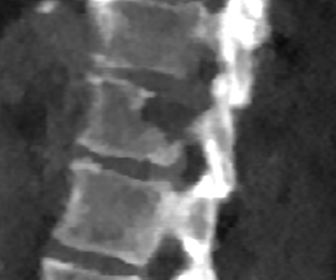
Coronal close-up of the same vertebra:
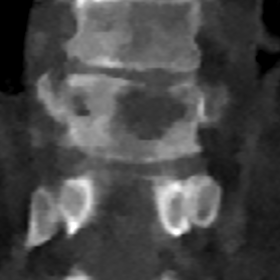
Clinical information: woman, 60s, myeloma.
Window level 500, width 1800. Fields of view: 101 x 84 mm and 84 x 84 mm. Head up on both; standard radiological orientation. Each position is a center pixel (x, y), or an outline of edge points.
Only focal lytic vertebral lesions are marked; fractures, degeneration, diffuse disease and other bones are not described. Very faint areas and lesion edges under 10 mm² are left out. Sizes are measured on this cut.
Two enlarged CT reformats of a vertebra, sagittal then coronal, 40 keV virtual monoenergetic image; low-dose technique without contrast.
Region: thoracic and lumbar spine.
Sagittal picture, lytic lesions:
Focal lytic lesion, 23 mm, at center (175, 109). 10 mm focal lytic lesion, at center (105, 235).
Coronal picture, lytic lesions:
11 mm focal lytic lesion, outline (185, 2) (190, 4) (190, 9) (184, 20) (166, 30) (164, 24) (171, 16) (172, 10). Focal lytic lesion, 7 mm, at center (80, 104). Focal lytic lesion, 21 mm, at center (151, 109).
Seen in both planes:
The lesion at center (175, 109) (sagittal) is the one at center (151, 109) (coronal): 21 mm front to back, 21 mm side to side, 17 mm tall.